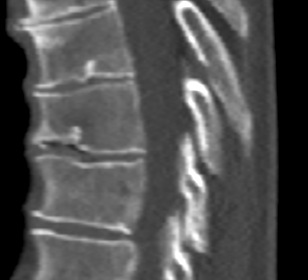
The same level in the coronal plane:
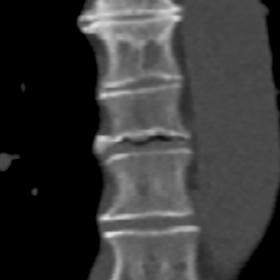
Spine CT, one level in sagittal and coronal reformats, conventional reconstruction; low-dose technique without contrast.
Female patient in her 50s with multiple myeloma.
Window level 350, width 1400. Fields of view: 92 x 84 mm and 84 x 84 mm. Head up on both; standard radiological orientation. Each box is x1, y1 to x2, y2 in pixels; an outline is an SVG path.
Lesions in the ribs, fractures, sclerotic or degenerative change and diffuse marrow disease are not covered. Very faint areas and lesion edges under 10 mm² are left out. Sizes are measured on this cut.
Thoracic spine.
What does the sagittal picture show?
Focal lytic lesion, 9 by 6 mm, outline M76 35L83 41L84 47L74 56L75 62L72 64L65 58L61 49Z. 10 by 6 mm focal lytic lesion, at x1=62 y1=109 x2=93 y2=129.
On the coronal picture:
8 by 5 mm focal lytic lesion, at x1=143 y1=42 x2=160 y2=67. Focal lytic lesion, 8 by 5 mm, at x1=132 y1=100 x2=147 y2=124. Partly visible focal lytic lesion, at x1=143 y1=248 x2=157 y2=279.
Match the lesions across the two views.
The lesion at x1=62 y1=109 x2=93 y2=129 (sagittal) is the one at x1=132 y1=100 x2=147 y2=124 (coronal): 9 mm front to back, 5 mm side to side, 7 mm tall.